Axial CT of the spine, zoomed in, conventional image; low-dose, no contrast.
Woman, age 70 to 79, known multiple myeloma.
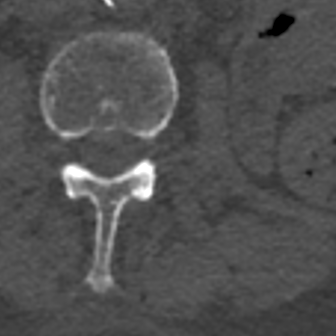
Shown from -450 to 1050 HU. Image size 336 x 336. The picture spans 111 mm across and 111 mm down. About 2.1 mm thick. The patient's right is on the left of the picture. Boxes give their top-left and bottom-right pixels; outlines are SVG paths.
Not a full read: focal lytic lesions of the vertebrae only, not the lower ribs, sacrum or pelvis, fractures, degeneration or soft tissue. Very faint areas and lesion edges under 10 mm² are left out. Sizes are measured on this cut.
The slice lies in the lumbar spine.
The slice passes through L2.
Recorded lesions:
22 x 16 mm osteolytic lesion, at x1=55 y1=80 x2=113 y2=128; attenuation near 30 HU.
Summary: one osteolytic lesion.